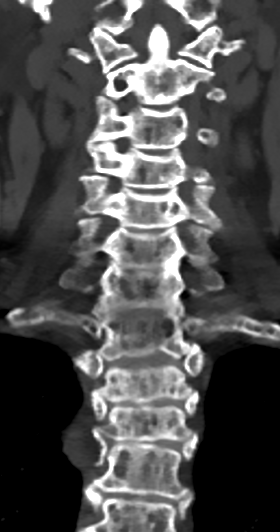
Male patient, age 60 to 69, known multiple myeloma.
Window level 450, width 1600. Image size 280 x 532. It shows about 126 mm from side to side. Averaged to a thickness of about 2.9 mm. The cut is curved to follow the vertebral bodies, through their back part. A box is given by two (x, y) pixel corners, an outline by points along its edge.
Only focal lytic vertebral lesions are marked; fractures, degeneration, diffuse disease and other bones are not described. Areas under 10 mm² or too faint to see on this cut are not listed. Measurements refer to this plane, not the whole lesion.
Coronal CT reformat of the spine, monoenergetic 40 keV image; non-contrast, dual-layer spectral CT.
Vertebrae in view: C1 to T5.
Findings:
- 0.6 x 0.5 cm lytic lesion, at (114, 79)-(125, 89).
- 1.2 x 0.7 cm lytic lesion, at (140, 122)-(164, 142).
- 0.8 x 0.5 cm lytic lesion, at (135, 167)-(145, 183).
- 0.5 x 0.4 cm lytic lesion, at (125, 242)-(133, 252).
- 1.1 x 0.5 cm lytic lesion, at (118, 279)-(134, 299).
- 0.8 x 0.5 cm lytic lesion, at (142, 280)-(153, 296).
- 0.8 x 0.6 cm lytic lesion, at (160, 319)-(173, 336).
- 1.5 x 1.0 cm lytic lesion, outline (134, 414) (137, 415) (141, 414) (144, 416) (145, 419) (150, 422) (153, 419) (153, 416) (156, 417) (155, 424) (150, 422) (147, 425) (149, 433) (142, 435) (135, 434) (137, 430) (142, 429) (141, 427) (142, 423) (137, 420) (133, 422) (134, 424) (128, 425) (130, 429) (125, 428) (127, 425) (133, 422) (133, 419) (131, 416).
- 1.2 x 0.6 cm lytic lesion, at (114, 451)-(130, 477).
- 0.7 x 0.4 cm lytic lesion, at (142, 461)-(151, 475).
- Partly shown lytic lesion, at (148, 513)-(166, 531).